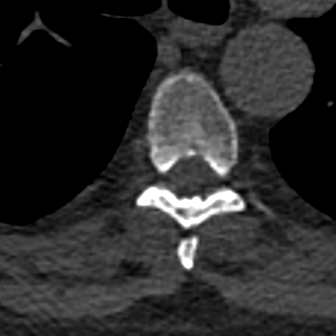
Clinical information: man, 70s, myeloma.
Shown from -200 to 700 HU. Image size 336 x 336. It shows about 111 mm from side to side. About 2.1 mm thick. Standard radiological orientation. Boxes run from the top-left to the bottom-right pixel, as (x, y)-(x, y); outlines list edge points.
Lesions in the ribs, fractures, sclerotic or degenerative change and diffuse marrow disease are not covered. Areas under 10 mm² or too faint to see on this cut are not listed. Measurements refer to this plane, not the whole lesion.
Transverse CT image centered on the spine, conventional reconstruction; low-dose technique without contrast.
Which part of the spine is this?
The slice lies in the thoracic spine.
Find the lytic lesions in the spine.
No focal lytic lesion is marked on this image.